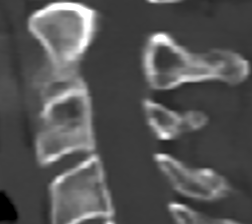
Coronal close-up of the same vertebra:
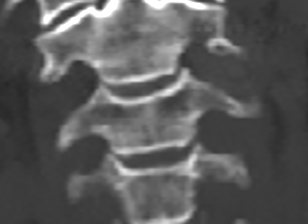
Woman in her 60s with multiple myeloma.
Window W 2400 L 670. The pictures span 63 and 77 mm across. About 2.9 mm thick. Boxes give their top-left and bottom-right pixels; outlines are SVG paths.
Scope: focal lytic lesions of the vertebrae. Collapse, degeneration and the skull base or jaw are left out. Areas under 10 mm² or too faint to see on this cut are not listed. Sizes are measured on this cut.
Spine CT, one level in sagittal and coronal reformats, virtual monoenergetic reconstruction at 40 keV; unenhanced low-dose dual-energy scan.
The pictures show the cervical spine.
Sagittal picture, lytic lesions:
[{"label": "focal lytic lesion", "size": "4 mm", "location": "x1=158 y1=51 x2=172 y2=67"},
{"label": "focal lytic lesion", "size": "6 mm", "location": "outline M69 99L76 101L78 116L59 118L55 106Z"}]
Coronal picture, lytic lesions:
[{"label": "focal lytic lesion", "size": "8 mm", "location": "outline M108 106L121 107L125 115L105 117L94 111Z"},
{"label": "focal lytic lesion", "size": "10 mm", "location": "outline M186 88L192 93L180 101L183 109L167 115L158 111L163 99Z"}]
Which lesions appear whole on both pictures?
Sagittal x1=55 y1=99 x2=78 y2=118 matches coronal x1=158 y1=88 x2=192 y2=115; AP 6 mm, transverse 9 mm, craniocaudal 7 mm.